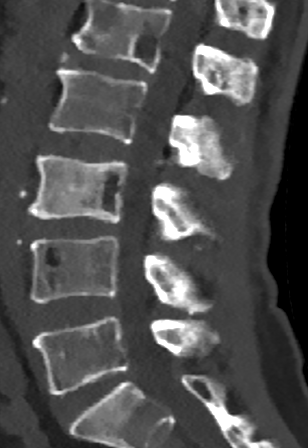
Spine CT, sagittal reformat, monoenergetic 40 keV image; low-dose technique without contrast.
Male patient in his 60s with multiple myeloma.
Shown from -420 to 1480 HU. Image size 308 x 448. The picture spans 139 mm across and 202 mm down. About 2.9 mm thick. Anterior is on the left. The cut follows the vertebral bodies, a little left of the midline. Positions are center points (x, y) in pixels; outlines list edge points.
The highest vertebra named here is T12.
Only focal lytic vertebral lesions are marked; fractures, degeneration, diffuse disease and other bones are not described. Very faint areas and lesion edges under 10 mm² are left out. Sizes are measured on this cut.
The image shows T12 to L5.
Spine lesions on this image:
16 x 10 mm lytic lesion, at center (146, 45). Lytic lesion, 19 x 9 mm, at center (108, 191). Lytic lesion, 10 x 7 mm, in 2 parts (size of the first), center (53, 257) and center (52, 280).
Total: three lytic lesions. Largest: 19 x 9 mm.